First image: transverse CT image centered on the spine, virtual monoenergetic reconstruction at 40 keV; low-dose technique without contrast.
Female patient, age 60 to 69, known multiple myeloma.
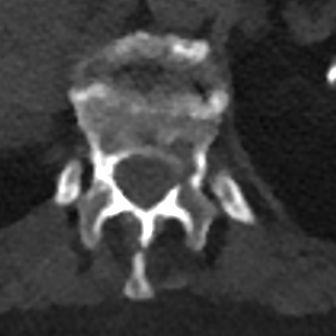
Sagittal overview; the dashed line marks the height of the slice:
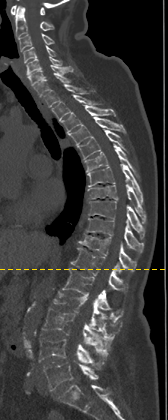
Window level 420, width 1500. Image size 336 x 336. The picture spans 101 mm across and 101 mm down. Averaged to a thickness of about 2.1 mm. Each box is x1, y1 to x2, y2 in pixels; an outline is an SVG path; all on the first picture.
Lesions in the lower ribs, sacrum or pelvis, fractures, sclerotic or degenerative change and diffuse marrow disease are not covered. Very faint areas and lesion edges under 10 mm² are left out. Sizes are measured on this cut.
Levels in the slice: T11, T12 and L1.
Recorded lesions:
21 x 8 mm focal osteolytic lesion, outline M179 138L192 144L190 153L195 171L189 178L188 206L180 196L185 185L183 172L186 165L175 154L167 151Z.
Summary: one focal osteolytic lesion.